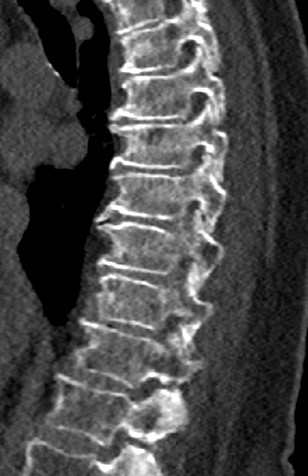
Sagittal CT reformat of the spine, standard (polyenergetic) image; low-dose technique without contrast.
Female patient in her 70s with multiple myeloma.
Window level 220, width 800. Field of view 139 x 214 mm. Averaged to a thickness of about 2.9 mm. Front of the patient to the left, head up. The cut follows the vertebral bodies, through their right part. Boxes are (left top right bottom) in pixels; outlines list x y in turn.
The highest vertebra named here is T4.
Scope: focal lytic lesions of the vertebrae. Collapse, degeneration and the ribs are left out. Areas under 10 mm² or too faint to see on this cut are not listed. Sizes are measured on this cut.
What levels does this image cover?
Vertebrae in view: T4 to L1.
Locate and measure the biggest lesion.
13 mm osteolytic lesion, at (151 357 179 374).
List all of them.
- 6 mm osteolytic lesion, at (166 26 175 38).
- 10 mm osteolytic lesion, at (142 129 162 143).
- 13 mm osteolytic lesion, at (151 357 179 374).